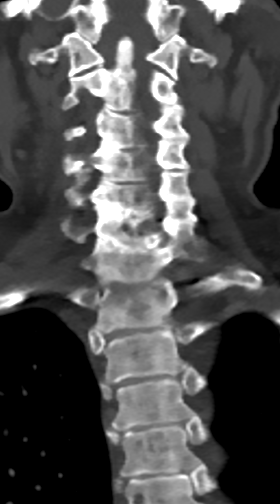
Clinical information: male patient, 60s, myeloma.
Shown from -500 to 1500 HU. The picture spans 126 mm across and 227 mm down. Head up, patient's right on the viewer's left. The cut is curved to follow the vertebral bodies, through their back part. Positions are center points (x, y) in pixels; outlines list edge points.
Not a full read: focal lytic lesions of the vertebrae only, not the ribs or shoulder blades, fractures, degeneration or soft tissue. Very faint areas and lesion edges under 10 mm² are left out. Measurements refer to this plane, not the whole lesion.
Spine CT, coronal reformat, 40 keV virtual monoenergetic image; low-dose, no contrast.
The image shows C1 to T5.
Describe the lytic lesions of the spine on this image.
Focal osteolytic lesion, partly shown, at center (139, 498).
Summary: one focal osteolytic lesion.